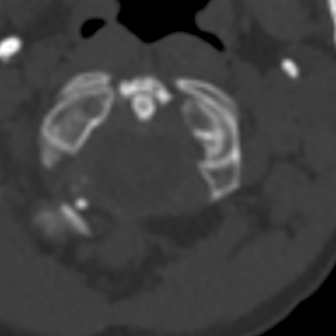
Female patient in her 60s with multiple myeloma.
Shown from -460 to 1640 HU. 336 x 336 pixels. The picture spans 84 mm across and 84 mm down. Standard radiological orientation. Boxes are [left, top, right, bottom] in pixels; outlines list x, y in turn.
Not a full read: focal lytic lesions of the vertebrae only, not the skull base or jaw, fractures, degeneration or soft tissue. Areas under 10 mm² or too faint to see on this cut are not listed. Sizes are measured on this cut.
Axial CT slice, enlarged on the vertebra, conventional image; low-dose technique without contrast.
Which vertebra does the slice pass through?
The slice cuts parts of C1 and C2.
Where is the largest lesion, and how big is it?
No lytic lesion is recorded on this cut.